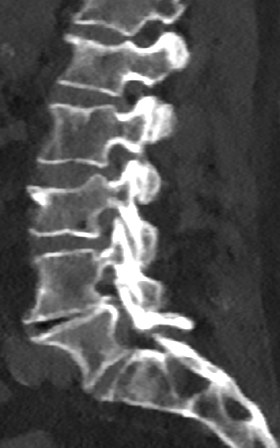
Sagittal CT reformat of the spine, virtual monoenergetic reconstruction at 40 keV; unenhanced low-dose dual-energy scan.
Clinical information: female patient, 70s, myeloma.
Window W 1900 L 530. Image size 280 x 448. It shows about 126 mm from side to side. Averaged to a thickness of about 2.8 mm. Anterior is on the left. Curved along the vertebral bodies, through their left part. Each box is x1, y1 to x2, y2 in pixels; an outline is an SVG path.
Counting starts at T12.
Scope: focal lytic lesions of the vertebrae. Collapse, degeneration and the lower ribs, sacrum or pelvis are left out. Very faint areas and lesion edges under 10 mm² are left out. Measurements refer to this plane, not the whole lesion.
Vertebrae in view: T12 to L5.
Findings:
- Focal osteolytic lesion, partly visible, at x1=152 y1=0 x2=174 y2=14.
- Focal osteolytic lesion, 4 mm, at x1=77 y1=221 x2=85 y2=227.